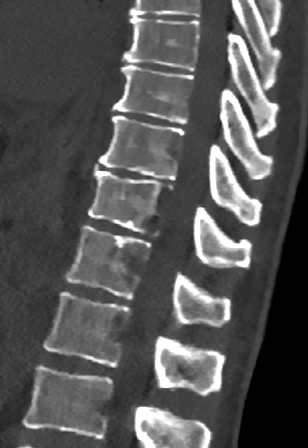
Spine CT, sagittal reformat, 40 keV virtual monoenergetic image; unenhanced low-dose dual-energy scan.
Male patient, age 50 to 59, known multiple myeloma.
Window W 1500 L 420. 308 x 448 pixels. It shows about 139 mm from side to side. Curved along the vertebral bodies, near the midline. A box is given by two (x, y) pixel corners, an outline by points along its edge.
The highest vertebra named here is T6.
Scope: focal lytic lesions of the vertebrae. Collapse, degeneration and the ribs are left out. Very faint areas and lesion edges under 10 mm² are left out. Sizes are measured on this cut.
Vertebrae in view: T6 to L2.
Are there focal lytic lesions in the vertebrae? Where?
Lytic lesion, 0.4 x 0.4 cm, at (166, 146)-(175, 154). 1.0 x 0.7 cm lytic lesion, at (143, 216)-(159, 234). Lytic lesion, 1.5 x 1.1 cm, at (120, 253)-(145, 282).
In all, three lytic lesions on this image. The largest measures 1.5 x 1.1 cm.